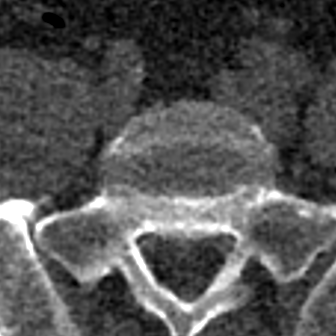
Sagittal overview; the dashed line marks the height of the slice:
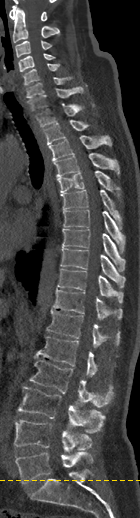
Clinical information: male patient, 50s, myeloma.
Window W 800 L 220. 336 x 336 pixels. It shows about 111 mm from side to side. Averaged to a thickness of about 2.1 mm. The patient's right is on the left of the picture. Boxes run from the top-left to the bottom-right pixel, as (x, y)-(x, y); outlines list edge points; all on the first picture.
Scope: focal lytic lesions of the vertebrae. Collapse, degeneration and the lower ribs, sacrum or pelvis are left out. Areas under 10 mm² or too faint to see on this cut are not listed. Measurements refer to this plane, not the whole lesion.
Top picture: transverse CT image centered on the spine, conventional image; low-dose technique without contrast.
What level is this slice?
Level: L5.
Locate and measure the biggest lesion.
No focal lytic lesion is marked on this image.